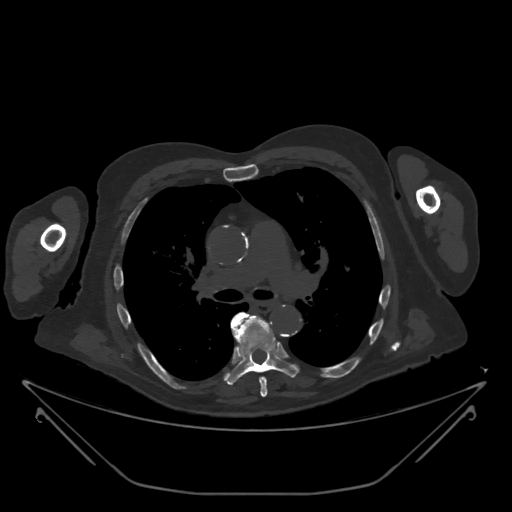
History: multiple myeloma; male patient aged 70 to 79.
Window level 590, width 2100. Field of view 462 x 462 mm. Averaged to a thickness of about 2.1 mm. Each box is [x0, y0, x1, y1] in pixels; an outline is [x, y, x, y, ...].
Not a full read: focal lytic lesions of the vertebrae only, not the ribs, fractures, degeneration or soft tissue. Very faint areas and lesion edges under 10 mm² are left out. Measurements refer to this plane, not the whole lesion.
Transverse CT image of the body, virtual monoenergetic reconstruction at 40 keV; low-dose technique without contrast.
The slice lies in the thoracic spine.
The vertebra's cross-section is at [224, 313, 297, 384].
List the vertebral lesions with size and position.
No lytic lesion was outlined on this cut.